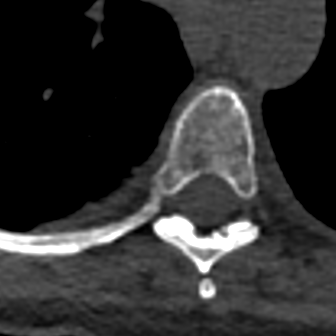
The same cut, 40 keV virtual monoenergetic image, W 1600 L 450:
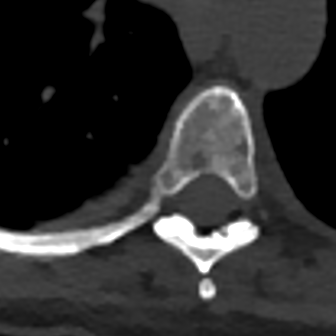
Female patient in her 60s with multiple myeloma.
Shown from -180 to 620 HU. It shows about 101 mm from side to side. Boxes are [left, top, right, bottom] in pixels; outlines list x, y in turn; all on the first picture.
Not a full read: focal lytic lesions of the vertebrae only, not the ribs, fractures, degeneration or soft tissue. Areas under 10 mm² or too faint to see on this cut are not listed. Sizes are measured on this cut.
First image: axial CT of the spine, zoomed in, conventional reconstruction; low-dose, no contrast.
Thoracic spine.
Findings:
6 x 4 mm osteolytic lesion, at [193, 152, 205, 168]. 4 x 4 mm osteolytic lesion, at [235, 142, 247, 155].
Summary: two osteolytic lesions.